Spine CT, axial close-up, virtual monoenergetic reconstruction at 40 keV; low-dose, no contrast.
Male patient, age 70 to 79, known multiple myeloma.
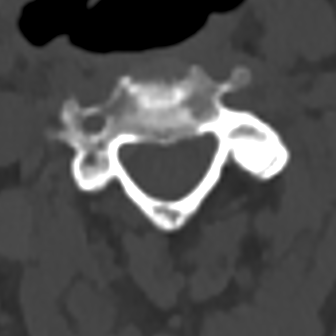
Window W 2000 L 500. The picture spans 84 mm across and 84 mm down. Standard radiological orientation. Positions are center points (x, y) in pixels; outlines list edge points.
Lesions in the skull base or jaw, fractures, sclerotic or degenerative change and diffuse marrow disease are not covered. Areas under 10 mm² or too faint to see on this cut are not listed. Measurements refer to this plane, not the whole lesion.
Region: cervical spine.
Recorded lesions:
9 mm lytic lesion, outline (123, 90) (134, 97) (130, 101) (132, 109) (118, 115) (103, 114) (103, 109) (116, 100). 7 mm lytic lesion, at center (197, 102).
Summary: two lytic lesions. The largest measures 9 mm.